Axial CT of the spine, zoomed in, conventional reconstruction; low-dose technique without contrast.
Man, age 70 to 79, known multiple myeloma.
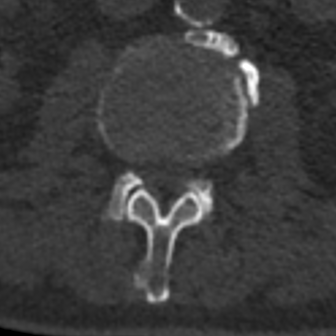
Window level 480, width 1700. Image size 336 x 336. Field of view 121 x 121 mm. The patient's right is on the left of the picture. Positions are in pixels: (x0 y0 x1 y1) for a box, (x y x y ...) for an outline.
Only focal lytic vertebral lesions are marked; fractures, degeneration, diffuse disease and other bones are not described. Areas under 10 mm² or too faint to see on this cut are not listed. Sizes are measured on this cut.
The slice lies in the lumbar spine.
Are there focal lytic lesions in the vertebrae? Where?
4 x 3 mm osteolytic lesion, at (150 277 160 286).